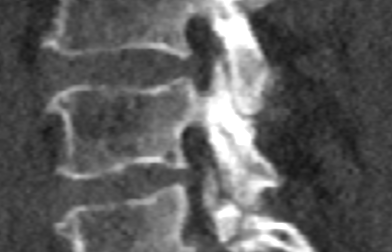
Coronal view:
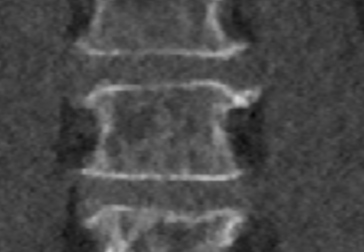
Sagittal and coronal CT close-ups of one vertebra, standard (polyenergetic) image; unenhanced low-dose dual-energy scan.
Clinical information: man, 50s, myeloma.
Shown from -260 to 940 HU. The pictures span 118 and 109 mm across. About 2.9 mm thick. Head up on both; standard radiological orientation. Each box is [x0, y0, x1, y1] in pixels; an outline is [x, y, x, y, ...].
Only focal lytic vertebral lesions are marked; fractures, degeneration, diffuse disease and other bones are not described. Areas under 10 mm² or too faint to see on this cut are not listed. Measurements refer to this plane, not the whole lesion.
Lumbar spine.
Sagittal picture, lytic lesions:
- Focal osteolytic lesion, partly visible, at [104, 0, 127, 17].
- Focal osteolytic lesion, 20 x 10 mm, at [72, 107, 138, 139].
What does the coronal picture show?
- Focal osteolytic lesion, 19 x 13 mm, at [105, 107, 157, 156].
- Focal osteolytic lesion, 6 x 4 mm, at [184, 115, 198, 133].
- Focal osteolytic lesion, partly visible, at [148, 223, 192, 251].
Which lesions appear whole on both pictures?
Sagittal [72, 107, 138, 139] matches coronal [105, 107, 157, 156]; AP 20 mm, transverse 16 mm, craniocaudal 15 mm.